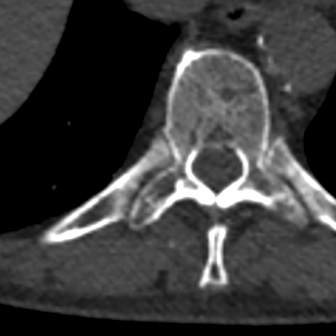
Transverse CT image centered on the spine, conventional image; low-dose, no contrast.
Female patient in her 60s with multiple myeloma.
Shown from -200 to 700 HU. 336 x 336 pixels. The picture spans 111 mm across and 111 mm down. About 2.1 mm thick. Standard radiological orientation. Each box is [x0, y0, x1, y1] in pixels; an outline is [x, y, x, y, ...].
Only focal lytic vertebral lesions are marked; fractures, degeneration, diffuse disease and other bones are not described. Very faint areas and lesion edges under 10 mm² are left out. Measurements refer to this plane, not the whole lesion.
Thoracic spine.
Levels in the slice: T9 and T10.
The vertebra's cross-section is at [129, 49, 307, 228].
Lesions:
- 5 x 4 mm lytic lesion, at [221, 89, 235, 101].